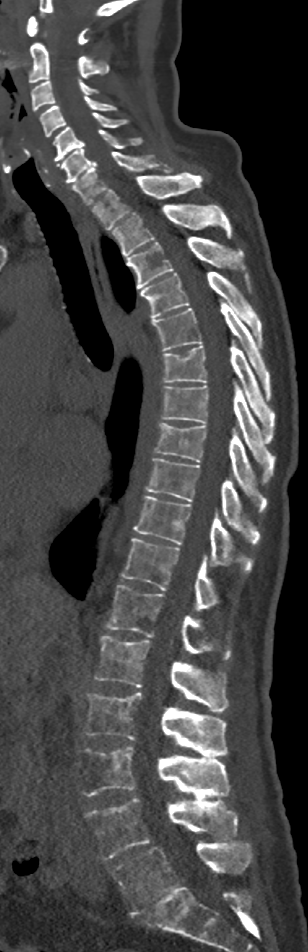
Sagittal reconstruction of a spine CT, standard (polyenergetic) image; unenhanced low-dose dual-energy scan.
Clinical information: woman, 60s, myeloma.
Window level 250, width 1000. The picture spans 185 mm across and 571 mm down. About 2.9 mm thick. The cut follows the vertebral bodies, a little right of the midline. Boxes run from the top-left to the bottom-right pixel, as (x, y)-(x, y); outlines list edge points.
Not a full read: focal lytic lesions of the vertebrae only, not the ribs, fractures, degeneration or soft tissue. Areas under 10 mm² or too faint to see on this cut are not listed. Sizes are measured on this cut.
Levels shown: C1 to L5.
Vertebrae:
C1: (27, 17)-(90, 44); C2: (29, 43)-(108, 81); C3: (30, 80)-(95, 110); C4: (40, 96)-(116, 137); C5: (53, 113)-(127, 160); C6: (59, 130)-(142, 182); C7: (73, 151)-(169, 204); T1: (92, 173)-(200, 229); T2: (113, 205)-(231, 255); T3: (127, 237)-(249, 288); T4: (141, 272)-(262, 346); T5: (153, 302)-(270, 397); T6: (164, 342)-(275, 441); T7: (162, 386)-(274, 481); T8: (155, 424)-(265, 510); T9: (146, 459)-(259, 543); T10: (135, 496)-(251, 571); T11: (122, 539)-(215, 609); T12: (107, 585)-(230, 659); L1: (94, 635)-(226, 712); L2: (84, 692)-(226, 756); L3: (79, 747)-(228, 799); L4: (86, 799)-(236, 859); L5: (113, 843)-(251, 903)
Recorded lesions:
| Label | Size on this cut | Position |
|---|---|---|
| osteolytic lesion | 0.4 x 0.3 cm | (104, 201)-(109, 206) |
| osteolytic lesion | 1.1 x 0.9 cm | (146, 252)-(163, 268) |
| osteolytic lesion | 0.6 x 0.3 cm | (192, 329)-(197, 336) |
| osteolytic lesion | 0.6 x 0.5 cm | (128, 567)-(135, 575) |
| osteolytic lesion | 0.4 x 0.3 cm | (153, 576)-(159, 580) |
| osteolytic lesion | 1.0 x 0.8 cm | (136, 616)-(152, 630) |
| osteolytic lesion | 1.1 x 0.7 cm | (188, 628)-(200, 644) |
| osteolytic lesion | 2.5 x 1.8 cm | outline (81, 753) (87, 754) (91, 759) (98, 757) (101, 761) (111, 759) (109, 767) (103, 771) (102, 779) (106, 785) (86, 791) (84, 788) (84, 773) (81, 771) (83, 765) |
| osteolytic lesion | 0.9 x 0.7 cm | (91, 815)-(102, 828) |
| osteolytic lesion | 0.9 x 0.4 cm | (135, 825)-(143, 838) |
| osteolytic lesion | 0.5 x 0.3 cm | (203, 816)-(208, 822) |